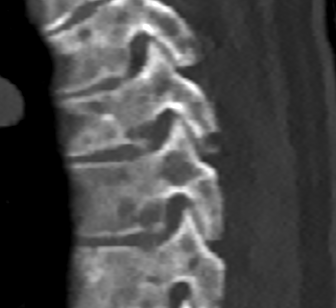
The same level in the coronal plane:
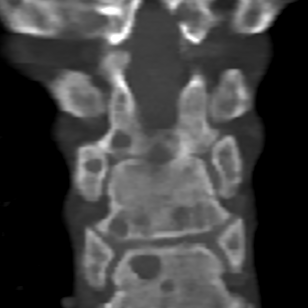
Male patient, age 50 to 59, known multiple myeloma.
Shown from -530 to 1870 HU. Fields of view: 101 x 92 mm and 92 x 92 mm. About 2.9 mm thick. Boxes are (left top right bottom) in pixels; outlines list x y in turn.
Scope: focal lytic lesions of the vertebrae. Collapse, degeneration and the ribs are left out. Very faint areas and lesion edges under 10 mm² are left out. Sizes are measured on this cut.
Spine CT, one level in sagittal and coronal reformats, monoenergetic 40 keV image; non-contrast, dual-layer spectral CT.
The pictures show the thoracic spine.
The pictures are centered on T6. Neighbors in view: T4, T5, T7 and T8.
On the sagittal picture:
- Osteolytic lesion, 5 mm, at (82 60 97 75).
- Osteolytic lesion, 6 mm, at (88 101 106 112).
- Osteolytic lesion, 9 mm, at (127 124 155 139).
- Osteolytic lesion, 13 mm, at (117 200 160 227).
- Osteolytic lesion, 5 mm, at (118 288 134 299).
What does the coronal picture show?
Osteolytic lesion, 6 mm, at (112 133 130 148).
Osteolytic lesion, 6 mm, at (108 217 127 236).
Osteolytic lesion, 6 mm, at (173 207 189 224).
Osteolytic lesion, 9 mm, at (131 255 159 278).
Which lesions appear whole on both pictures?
The lesion at (127 124 155 139) (sagittal) is the one at (112 133 130 148) (coronal): 8 mm front to back, 6 mm side to side, 5 mm tall.
Sagittal (117 200 160 227) matches coronal (108 217 127 236); AP 13 mm, transverse 6 mm, craniocaudal 8 mm.